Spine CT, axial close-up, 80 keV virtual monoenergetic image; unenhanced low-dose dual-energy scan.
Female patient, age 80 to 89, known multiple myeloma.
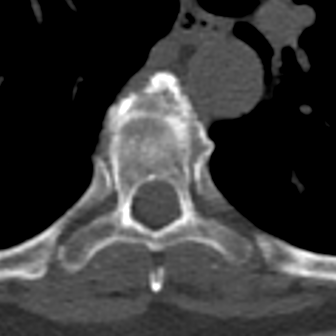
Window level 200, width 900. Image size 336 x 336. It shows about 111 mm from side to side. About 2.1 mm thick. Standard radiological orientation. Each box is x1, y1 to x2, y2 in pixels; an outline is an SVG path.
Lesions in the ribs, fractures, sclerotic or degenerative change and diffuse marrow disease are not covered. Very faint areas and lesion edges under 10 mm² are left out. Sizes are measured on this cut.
The slice lies in the thoracic spine.
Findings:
No focal lytic lesion is marked on this image.